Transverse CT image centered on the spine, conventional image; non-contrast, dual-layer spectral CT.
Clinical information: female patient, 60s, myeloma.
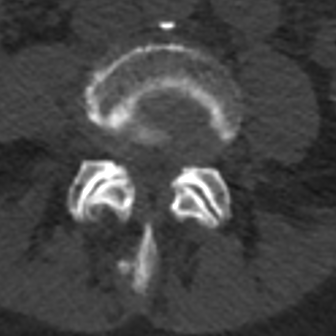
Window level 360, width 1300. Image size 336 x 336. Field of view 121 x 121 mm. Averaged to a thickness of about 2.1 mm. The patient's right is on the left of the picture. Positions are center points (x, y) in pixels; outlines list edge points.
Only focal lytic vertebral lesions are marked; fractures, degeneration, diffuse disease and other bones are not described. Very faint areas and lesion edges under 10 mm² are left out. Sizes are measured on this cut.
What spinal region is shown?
Lumbar spine.
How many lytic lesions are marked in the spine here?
One focal lytic lesion.
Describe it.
8 by 4 mm focal lytic lesion, at center (198, 66).